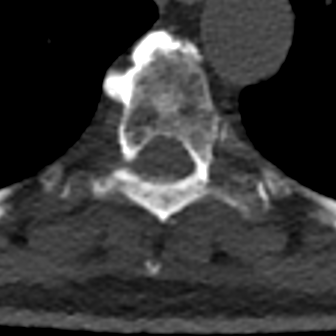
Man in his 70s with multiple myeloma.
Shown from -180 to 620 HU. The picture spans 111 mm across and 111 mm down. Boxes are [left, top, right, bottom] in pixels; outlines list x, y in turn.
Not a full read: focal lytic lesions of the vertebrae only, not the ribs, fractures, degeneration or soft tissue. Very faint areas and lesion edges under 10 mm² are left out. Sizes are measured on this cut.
Transverse CT image centered on the spine, virtual monoenergetic reconstruction at 80 keV; low-dose, no contrast.
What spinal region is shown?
Region: thoracic spine.
The slice passes through T5.
The vertebra's cross-section is at [64, 31, 267, 220].
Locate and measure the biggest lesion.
12 x 8 mm focal osteolytic lesion, at [126, 106, 158, 143].
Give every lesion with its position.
12 x 8 mm focal osteolytic lesion, at [126, 106, 158, 143].
8 x 7 mm focal osteolytic lesion, in 2 parts (size of the first), [180, 73, 202, 96] and [180, 103, 195, 116].